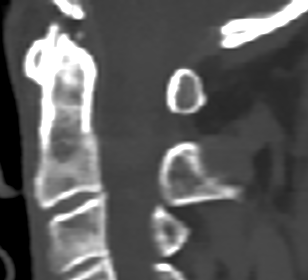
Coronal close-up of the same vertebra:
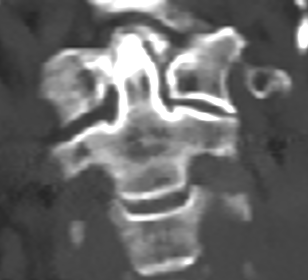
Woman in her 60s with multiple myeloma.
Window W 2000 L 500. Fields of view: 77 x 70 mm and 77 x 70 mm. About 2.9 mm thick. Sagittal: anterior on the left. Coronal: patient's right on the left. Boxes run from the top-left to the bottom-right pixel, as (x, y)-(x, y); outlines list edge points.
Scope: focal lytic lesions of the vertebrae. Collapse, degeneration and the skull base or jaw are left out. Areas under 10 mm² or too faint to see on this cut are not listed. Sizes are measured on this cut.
Spine CT, one level in sagittal and coronal reformats, virtual monoenergetic reconstruction at 40 keV; non-contrast, dual-layer spectral CT.
Region: cervical spine.
The pictures are centered on C2. Also in view: C1, C3 and C4.
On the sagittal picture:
Focal osteolytic lesion, 9 mm, at (50, 128)-(74, 162).
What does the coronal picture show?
Focal osteolytic lesion, 11 mm, outline (134, 126) (141, 131) (138, 139) (144, 146) (159, 144) (164, 149) (158, 154) (146, 156) (140, 162) (131, 161) (125, 155) (127, 146) (121, 140).
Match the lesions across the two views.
Sagittal (50, 128)-(74, 162) matches coronal (121, 126)-(164, 162); AP 6 mm, transverse 11 mm, craniocaudal 9 mm.